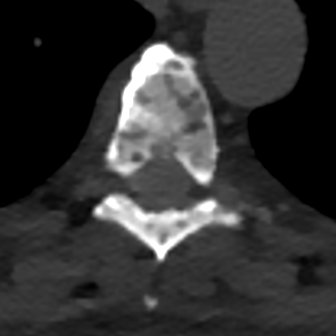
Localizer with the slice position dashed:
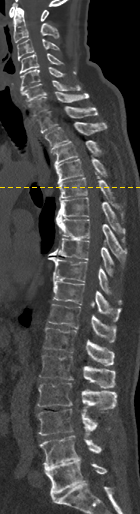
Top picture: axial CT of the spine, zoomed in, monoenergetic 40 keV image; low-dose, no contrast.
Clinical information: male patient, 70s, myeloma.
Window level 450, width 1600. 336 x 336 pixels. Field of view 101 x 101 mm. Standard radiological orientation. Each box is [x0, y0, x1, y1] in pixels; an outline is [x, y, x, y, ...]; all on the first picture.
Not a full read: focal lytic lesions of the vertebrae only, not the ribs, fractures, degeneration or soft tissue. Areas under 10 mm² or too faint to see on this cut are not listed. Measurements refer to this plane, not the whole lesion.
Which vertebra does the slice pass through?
Level: T5.
T5 lies at [94, 45, 240, 258].
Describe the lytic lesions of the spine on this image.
- Osteolytic lesion, 8 x 5 mm, seen as 2 separate areas, of which the first was measured, [151, 142, 176, 158] and [122, 129, 145, 138].
- Osteolytic lesion, 7 x 4 mm, seen as 2 separate areas, of which the first was measured, [177, 92, 199, 109] and [185, 120, 204, 132].